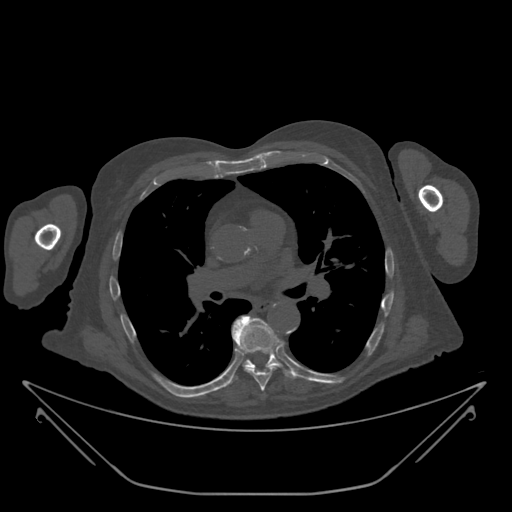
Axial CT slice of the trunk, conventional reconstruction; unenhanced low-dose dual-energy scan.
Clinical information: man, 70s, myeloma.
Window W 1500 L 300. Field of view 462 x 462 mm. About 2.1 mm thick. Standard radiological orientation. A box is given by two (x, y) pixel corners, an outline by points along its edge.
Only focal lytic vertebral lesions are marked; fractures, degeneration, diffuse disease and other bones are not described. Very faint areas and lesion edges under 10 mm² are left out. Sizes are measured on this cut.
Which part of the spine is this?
Region: thoracic spine.
The vertebra's cross-section is at (232, 316)-(276, 390).
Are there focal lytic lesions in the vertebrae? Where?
No focal lytic lesion is marked on this image.